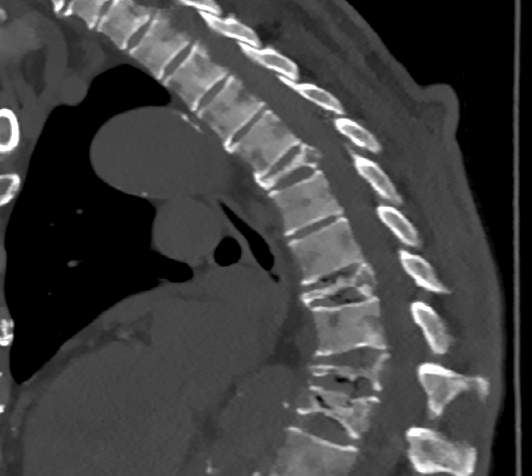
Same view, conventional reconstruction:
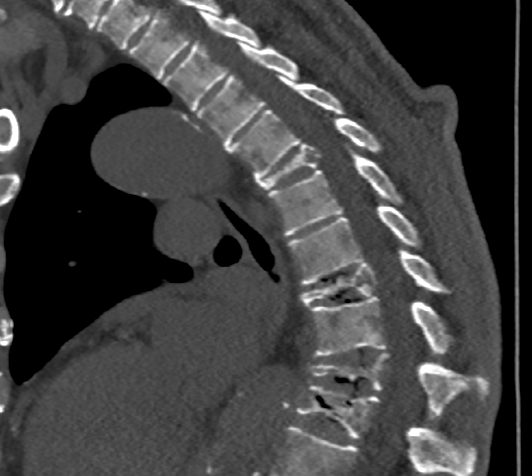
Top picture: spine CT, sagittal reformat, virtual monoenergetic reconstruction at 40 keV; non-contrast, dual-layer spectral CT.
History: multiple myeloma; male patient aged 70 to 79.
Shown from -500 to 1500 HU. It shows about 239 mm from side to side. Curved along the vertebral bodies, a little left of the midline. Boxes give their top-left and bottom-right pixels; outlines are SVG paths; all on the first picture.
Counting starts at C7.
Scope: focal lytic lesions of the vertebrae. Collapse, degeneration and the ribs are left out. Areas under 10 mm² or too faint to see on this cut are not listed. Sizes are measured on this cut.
The image shows C7 to L1.
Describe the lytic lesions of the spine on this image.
6 x 4 mm focal osteolytic lesion, at x1=169 y1=81 x2=179 y2=90. 10 x 6 mm focal osteolytic lesion, at x1=248 y1=149 x2=266 y2=168. Focal osteolytic lesion, 6 x 3 mm, at x1=330 y1=314 x2=337 y2=326. Focal osteolytic lesion, 5 x 4 mm, at x1=308 y1=459 x2=316 y2=468.
Summary: four focal osteolytic lesions. The largest measures 10 x 6 mm.